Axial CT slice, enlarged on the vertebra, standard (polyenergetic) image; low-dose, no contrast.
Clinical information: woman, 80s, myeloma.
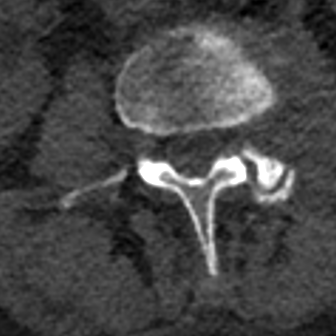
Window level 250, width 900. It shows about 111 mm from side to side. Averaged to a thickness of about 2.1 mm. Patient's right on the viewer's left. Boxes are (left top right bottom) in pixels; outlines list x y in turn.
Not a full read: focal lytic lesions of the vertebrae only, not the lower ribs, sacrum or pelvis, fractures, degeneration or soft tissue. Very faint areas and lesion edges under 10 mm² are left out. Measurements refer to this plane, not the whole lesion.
The slice lies in the lumbar spine.
The slice cuts parts of L3 and L4.
L3 lies at (63 25 290 271).
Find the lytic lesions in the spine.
No focal lytic lesion is marked on this image.